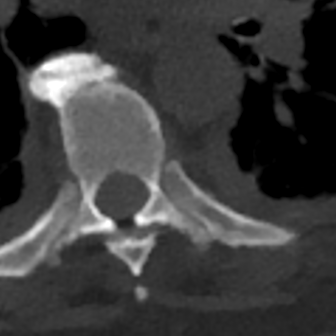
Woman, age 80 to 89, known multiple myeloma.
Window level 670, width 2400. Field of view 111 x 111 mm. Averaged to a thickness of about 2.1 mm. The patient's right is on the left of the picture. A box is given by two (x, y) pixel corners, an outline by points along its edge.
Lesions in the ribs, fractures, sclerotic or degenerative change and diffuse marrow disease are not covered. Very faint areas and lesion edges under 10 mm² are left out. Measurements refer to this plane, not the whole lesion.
Transverse CT image centered on the spine, 40 keV virtual monoenergetic image; non-contrast, dual-layer spectral CT.
The slice lies in the thoracic spine.
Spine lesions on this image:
No lytic lesion was outlined on this cut.